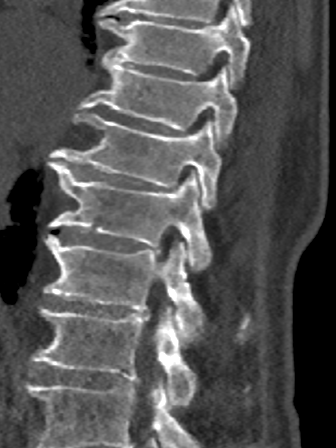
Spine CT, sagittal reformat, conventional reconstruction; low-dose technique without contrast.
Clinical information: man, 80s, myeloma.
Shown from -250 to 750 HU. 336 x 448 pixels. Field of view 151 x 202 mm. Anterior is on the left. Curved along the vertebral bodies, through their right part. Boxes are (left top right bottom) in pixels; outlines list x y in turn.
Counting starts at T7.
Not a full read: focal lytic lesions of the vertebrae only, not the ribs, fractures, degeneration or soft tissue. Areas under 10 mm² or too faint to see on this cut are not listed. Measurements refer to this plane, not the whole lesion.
Vertebrae in view: T7 to L2.
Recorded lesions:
7 mm focal osteolytic lesion, at (92 217 104 227).
Total: one focal osteolytic lesion.